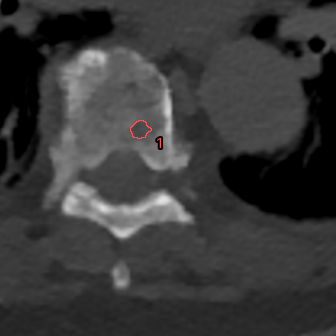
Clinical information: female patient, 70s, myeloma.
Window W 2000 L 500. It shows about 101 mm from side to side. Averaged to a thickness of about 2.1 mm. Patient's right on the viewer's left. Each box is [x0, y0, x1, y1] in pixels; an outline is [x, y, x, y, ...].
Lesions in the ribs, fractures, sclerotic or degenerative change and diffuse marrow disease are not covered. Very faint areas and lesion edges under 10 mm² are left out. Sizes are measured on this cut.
Transverse CT image centered on the spine, virtual monoenergetic reconstruction at 40 keV; low-dose technique without contrast.
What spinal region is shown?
Region: thoracic spine.
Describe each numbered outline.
1. Focal osteolytic lesion, 6 by 5 mm, at [131, 121, 150, 137].